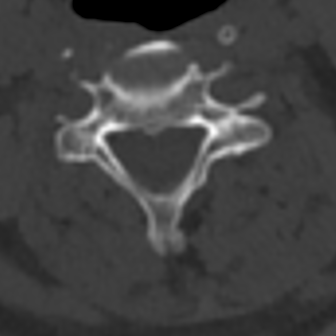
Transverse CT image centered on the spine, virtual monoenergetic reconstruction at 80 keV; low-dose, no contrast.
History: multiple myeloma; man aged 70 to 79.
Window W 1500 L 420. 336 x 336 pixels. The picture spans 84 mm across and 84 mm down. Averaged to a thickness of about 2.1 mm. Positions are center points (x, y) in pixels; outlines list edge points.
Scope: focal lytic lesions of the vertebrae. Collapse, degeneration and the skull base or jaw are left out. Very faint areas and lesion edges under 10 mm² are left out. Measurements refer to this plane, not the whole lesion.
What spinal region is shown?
Cervical spine.
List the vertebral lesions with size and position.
No lytic lesion is recorded on this cut.